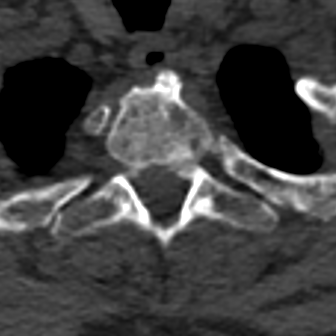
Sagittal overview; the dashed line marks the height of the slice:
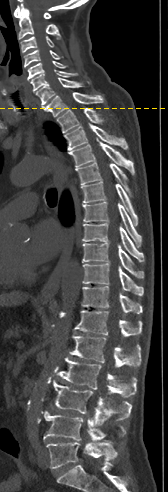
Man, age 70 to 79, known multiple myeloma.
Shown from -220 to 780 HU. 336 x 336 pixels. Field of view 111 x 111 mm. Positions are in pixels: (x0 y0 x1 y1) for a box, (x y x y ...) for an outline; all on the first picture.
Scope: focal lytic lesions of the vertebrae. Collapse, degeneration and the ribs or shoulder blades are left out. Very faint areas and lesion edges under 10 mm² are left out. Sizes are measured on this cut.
Top picture: axial CT of the spine, zoomed in, conventional image; low-dose technique without contrast.
Levels in the slice: T1 and T2.
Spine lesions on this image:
8 x 5 mm lytic lesion, at (170 107 187 129).
Summary: one lytic lesion.